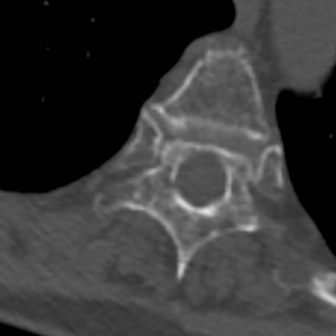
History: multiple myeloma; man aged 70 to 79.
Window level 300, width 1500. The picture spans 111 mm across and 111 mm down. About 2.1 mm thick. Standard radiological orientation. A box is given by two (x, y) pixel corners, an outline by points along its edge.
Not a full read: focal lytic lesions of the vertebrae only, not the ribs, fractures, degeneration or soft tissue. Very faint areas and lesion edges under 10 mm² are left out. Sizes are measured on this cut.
Axial CT of the spine, zoomed in, standard (polyenergetic) image; non-contrast, dual-layer spectral CT.
The slice lies in the thoracic spine.
Levels in the slice: T4 and T5.
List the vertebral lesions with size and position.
Osteolytic lesion, 1.5 x 0.9 cm, seen as 2 separate areas, of which the first was measured, outline (197, 83) (203, 86) (221, 84) (224, 87) (224, 93) (212, 105) (200, 103) (197, 111) (189, 113) (184, 108) (190, 99) (196, 97) and outline (242, 74) (247, 74) (251, 78) (251, 83) (240, 86) (239, 89) (245, 96) (245, 101) (242, 105) (234, 106) (231, 103) (231, 97) (236, 90) (228, 85) (235, 83); about 20 HU inside.